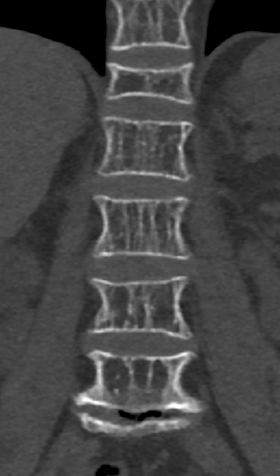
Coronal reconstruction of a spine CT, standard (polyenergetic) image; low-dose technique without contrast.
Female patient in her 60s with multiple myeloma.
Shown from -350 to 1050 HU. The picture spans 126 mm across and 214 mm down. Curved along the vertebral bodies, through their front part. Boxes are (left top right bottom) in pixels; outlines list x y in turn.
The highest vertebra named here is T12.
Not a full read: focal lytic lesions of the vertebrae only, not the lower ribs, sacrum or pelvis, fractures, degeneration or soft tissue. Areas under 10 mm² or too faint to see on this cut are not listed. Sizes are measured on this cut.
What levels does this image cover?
The image shows T12 to L5.
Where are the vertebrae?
T12: (111 0 191 49); L1: (106 63 192 103); L2: (97 117 191 180); L3: (92 196 190 258); L4: (88 277 191 338); L5: (73 350 202 412)
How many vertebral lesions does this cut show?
Six lytic lesions.
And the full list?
17 x 8 mm lytic lesion, in 4 parts (size of the first), outline (168 6 176 14 174 20 178 27 178 35 174 42 167 41 162 34 164 11), (133 26 148 41), (138 4 148 22) and (151 10 157 20).
14 x 10 mm lytic lesion, in 2 parts (size of the first), outline (121 71 125 74 134 73 138 76 142 76 143 86 136 91 115 92 115 83 118 80 118 75) and (153 75 178 91).
21 x 10 mm lytic lesion, in 2 parts (size of the first), outline (161 126 176 126 180 128 178 132 167 136 167 139 174 141 176 146 176 156 173 162 174 169 171 172 162 168 164 145 157 140 157 134 161 130) and outline (129 126 136 126 138 132 133 137 134 152 131 155 132 161 128 167 123 162 125 158 123 139 127 135 126 129).
23 x 8 mm lytic lesion, in 5 parts (size of the first), outline (160 204 165 206 165 214 167 216 165 220 165 233 167 238 173 241 176 246 175 252 162 251 160 249 160 235 157 231 157 224 155 222 155 213), outline (116 207 118 207 122 213 120 216 120 223 124 230 117 236 124 239 126 245 124 248 118 248 116 246 114 241 116 238 110 230 110 212), (129 221 137 248), (142 209 148 231) and (127 204 136 216).
22 x 12 mm lytic lesion, in 2 parts (size of the first), outline (167 283 172 286 172 323 178 325 178 331 174 331 169 325 153 325 155 304 151 301 151 293 153 289) and outline (116 286 125 288 128 293 126 311 130 316 136 314 136 305 138 303 143 306 142 326 139 326 136 321 129 320 125 320 121 326 114 323 118 313 112 307 110 301 114 295).
16 x 11 mm lytic lesion, in 3 parts (size of the first), outline (116 358 121 360 128 369 128 375 130 377 130 380 123 391 120 391 117 388 108 388 109 382 106 379 103 370 103 364 105 362), outline (155 361 162 363 167 373 167 378 162 388 154 388 151 384 153 379 153 364) and outline (141 359 148 361 148 369 146 372 146 381 139 385 134 378 134 361).